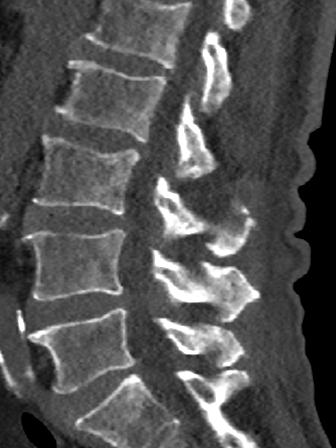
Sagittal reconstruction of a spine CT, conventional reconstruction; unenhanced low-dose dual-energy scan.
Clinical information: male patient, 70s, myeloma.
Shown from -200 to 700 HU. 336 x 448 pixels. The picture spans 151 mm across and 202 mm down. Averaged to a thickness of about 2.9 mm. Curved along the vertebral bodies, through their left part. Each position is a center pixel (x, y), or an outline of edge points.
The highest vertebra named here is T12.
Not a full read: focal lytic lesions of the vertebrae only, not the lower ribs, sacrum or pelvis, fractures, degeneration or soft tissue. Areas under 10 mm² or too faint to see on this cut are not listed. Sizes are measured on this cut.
Vertebrae in view: T12 to L5.
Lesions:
[{"label": "osteolytic lesion", "size": "13 x 7 mm", "location": "in 2 parts (size of the first), center (109, 28) and center (122, 8)", "density": "attenuation near 60 HU"}]